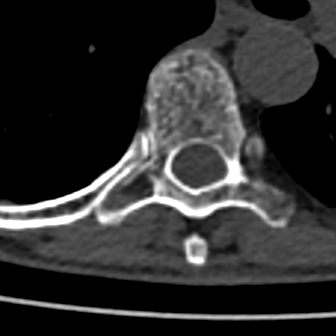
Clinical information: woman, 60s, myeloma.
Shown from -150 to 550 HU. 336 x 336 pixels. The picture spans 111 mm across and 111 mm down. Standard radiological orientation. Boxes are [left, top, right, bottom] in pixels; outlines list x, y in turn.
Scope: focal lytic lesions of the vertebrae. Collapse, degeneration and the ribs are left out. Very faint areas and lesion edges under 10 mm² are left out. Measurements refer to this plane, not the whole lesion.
Transverse CT image centered on the spine, conventional reconstruction; non-contrast, dual-layer spectral CT.
The slice lies in the thoracic spine.
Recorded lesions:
| Finding | Size | Location |
|---|---|---|
| focal osteolytic lesion | 8 by 3 mm | [179, 76, 194, 96] |
| focal osteolytic lesion | 10 by 6 mm | outline [193, 121, 200, 122, 202, 132, 211, 130, 212, 133, 208, 137, 192, 137, 185, 140, 183, 132] |